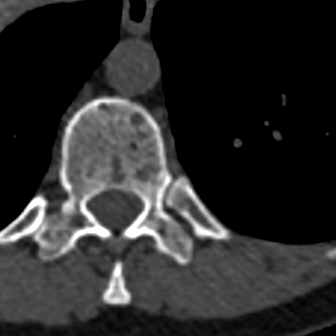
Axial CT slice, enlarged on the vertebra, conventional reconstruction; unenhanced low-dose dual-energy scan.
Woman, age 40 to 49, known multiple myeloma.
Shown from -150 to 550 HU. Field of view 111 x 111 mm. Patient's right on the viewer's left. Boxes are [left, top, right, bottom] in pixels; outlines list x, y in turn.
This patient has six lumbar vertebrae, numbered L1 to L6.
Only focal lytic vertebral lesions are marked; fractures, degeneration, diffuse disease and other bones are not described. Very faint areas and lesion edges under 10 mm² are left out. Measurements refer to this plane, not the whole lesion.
The slice lies in the thoracic spine.
The slice cuts parts of T10 and T11.
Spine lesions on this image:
Osteolytic lesion, 5 mm, at [101, 103, 115, 113]. 9 mm osteolytic lesion, at [113, 156, 123, 183]. Osteolytic lesion, 5 mm, at [130, 114, 141, 125]. Osteolytic lesion, 7 mm, at [136, 165, 156, 180].
Summary: four osteolytic lesions. Largest: 9 mm.